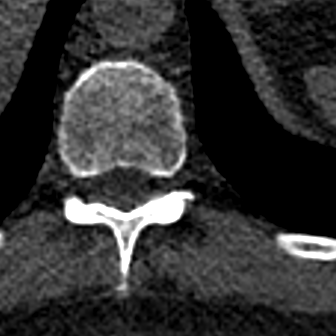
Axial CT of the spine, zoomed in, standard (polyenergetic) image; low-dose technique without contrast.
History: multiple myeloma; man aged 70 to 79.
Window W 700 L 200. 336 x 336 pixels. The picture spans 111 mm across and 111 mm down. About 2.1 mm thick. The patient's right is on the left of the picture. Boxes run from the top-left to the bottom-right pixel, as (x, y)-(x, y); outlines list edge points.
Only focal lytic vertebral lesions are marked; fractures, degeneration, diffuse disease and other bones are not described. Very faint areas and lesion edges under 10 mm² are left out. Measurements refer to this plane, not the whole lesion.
Region: thoracic spine.
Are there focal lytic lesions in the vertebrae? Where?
No lytic lesion was outlined on this cut.